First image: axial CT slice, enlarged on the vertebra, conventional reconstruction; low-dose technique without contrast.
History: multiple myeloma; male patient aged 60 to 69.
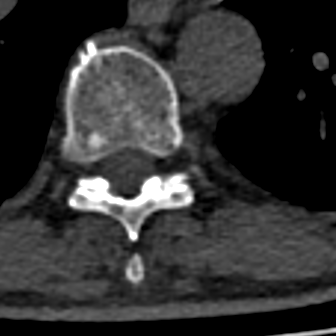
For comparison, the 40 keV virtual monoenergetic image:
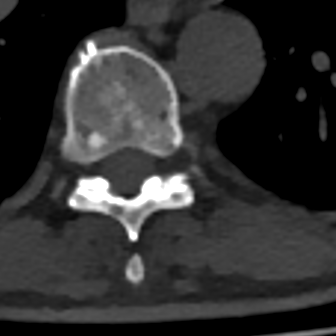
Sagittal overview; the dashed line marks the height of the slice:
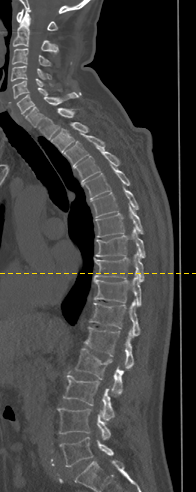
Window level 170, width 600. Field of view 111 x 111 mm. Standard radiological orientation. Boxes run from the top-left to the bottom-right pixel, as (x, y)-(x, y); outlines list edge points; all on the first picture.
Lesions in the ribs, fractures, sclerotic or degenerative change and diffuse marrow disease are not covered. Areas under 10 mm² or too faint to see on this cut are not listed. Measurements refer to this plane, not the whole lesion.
Levels in the slice: T8, T9 and T10.
Lesions:
5 by 3 mm focal lytic lesion, at (76, 123)-(89, 137). 8 by 3 mm focal lytic lesion, at (123, 55)-(135, 77).
Total: two focal lytic lesions. The largest measures 8 by 3 mm.